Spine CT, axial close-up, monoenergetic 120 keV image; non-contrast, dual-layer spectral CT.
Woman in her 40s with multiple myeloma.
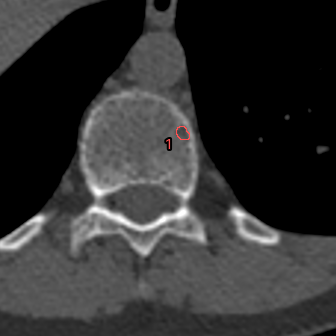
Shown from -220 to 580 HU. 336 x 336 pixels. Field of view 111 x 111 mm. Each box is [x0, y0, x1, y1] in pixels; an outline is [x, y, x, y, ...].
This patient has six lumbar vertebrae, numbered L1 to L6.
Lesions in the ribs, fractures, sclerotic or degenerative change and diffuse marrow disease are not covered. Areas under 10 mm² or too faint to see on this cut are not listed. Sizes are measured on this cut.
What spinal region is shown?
Region: thoracic spine.
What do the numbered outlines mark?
1. 5 by 3 mm focal osteolytic lesion, at [177, 127, 188, 138].